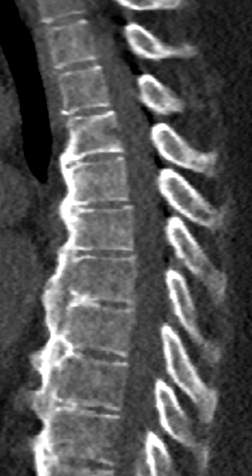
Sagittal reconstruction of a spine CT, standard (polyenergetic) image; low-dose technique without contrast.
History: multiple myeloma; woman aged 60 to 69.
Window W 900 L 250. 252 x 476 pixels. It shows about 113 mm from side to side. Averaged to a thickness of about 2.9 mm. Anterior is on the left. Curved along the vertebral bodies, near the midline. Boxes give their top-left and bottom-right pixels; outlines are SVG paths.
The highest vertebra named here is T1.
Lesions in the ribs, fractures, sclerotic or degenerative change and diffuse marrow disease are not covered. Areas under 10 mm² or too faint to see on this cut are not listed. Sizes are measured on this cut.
Levels shown: T1 to T11.
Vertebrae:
T1: x1=38 y1=0 x2=180 y2=22; T2: x1=46 y1=20 x2=195 y2=68; T3: x1=57 y1=65 x2=180 y2=114; T4: x1=60 y1=111 x2=215 y2=175; T5: x1=59 y1=157 x2=221 y2=228; T6: x1=57 y1=206 x2=225 y2=301; T7: x1=44 y1=256 x2=216 y2=348; T8: x1=40 y1=296 x2=217 y2=420; T9: x1=31 y1=351 x2=208 y2=467; T10: x1=31 y1=393 x2=173 y2=475; T11: x1=33 y1=445 x2=113 y2=475
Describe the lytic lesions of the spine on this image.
Lytic lesion, 0.7 x 0.5 cm, at x1=104 y1=124 x2=117 y2=134.
Lytic lesion, 1.7 x 0.5 cm, at x1=58 y1=272 x2=75 y2=309.